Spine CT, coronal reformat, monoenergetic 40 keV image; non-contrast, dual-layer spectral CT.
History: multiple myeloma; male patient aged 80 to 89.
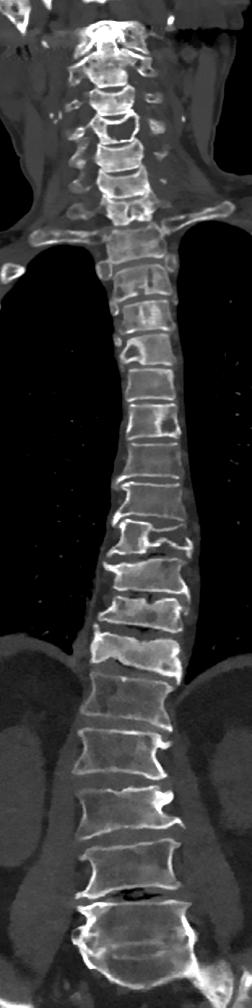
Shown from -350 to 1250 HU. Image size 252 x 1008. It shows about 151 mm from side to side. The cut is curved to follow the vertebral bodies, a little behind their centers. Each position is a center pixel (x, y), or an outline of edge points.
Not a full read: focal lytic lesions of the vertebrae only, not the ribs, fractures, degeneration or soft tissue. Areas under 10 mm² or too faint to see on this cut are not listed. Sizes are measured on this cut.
Levels shown: C1 to L5.
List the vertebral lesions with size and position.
Focal lytic lesion, 6 x 3 mm, at center (137, 63).
Focal lytic lesion, 19 x 12 mm, at center (121, 128).
Focal lytic lesion, 5 x 4 mm, at center (118, 190).
Focal lytic lesion, 6 x 4 mm, at center (102, 209).
Focal lytic lesion, 6 x 4 mm, at center (120, 291).
Focal lytic lesion, 11 x 3 mm, at center (150, 277).
Focal lytic lesion, 9 x 7 mm, at center (131, 352).
Focal lytic lesion, 9 x 8 mm, at center (168, 424).
Focal lytic lesion, 15 x 7 mm, at center (175, 461).
Focal lytic lesion, 22 x 11 mm, outline (179, 527) (183, 529) (184, 542) (182, 545) (179, 545) (166, 537) (160, 537) (153, 541) (150, 541) (148, 537) (150, 532) (172, 531).
Focal lytic lesion, 7 x 4 mm, at center (166, 564).
Focal lytic lesion, 7 x 5 mm, at center (122, 604).
Focal lytic lesion, 4 x 3 mm, at center (152, 616).
Focal lytic lesion, 20 x 11 mm, outline (108, 682) (115, 683) (116, 693) (106, 697) (105, 704) (107, 709) (106, 712) (101, 712) (101, 706) (99, 704) (97, 696) (101, 693) (99, 689).
Focal lytic lesion, 9 x 6 mm, at center (90, 807).
Focal lytic lesion, 12 x 7 mm, at center (160, 859).
Focal lytic lesion, 4 x 3 mm, at center (76, 932).